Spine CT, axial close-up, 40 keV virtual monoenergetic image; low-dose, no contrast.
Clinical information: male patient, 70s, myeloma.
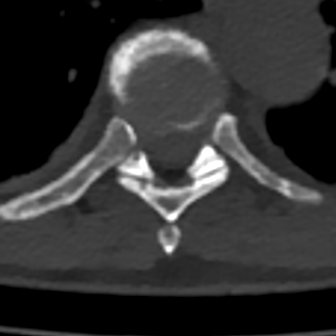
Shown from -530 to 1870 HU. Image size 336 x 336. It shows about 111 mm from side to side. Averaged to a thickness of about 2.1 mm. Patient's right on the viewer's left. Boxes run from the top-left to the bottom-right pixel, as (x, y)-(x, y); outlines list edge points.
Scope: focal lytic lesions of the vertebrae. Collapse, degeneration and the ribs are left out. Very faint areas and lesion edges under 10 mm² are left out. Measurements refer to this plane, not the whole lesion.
Thoracic spine.
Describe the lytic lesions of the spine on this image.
No focal lytic lesion is marked on this image.